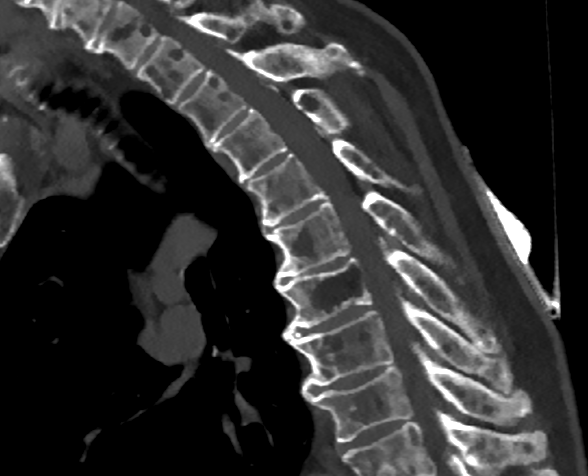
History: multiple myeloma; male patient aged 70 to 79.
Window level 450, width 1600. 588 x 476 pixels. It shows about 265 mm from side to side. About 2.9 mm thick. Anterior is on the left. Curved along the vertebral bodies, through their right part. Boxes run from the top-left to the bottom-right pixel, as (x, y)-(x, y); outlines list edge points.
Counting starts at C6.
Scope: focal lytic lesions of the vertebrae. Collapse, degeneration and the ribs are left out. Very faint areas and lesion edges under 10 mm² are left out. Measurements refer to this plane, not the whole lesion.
Sagittal reconstruction of a spine CT, virtual monoenergetic reconstruction at 40 keV; unenhanced low-dose dual-energy scan.
Levels shown: C6 to T11.
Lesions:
0.5 x 0.3 cm focal lytic lesion, at (78, 21)-(88, 29). 1.4 x 0.6 cm focal lytic lesion, in 2 parts (size of the first), (112, 20)-(136, 41) and (140, 25)-(150, 35). Focal lytic lesion, 1.7 x 0.5 cm, in 2 parts (size of the first), outline (149, 66) (153, 66) (169, 85) (171, 97) (164, 97) (161, 92) (161, 86) (146, 72) (146, 69) and (161, 61)-(182, 83). 0.7 x 0.5 cm focal lytic lesion, at (168, 49)-(182, 60). 1.4 x 0.6 cm focal lytic lesion, at (195, 102)-(214, 129). 0.5 x 0.4 cm focal lytic lesion, at (209, 78)-(217, 88). Focal lytic lesion, 0.6 x 0.4 cm, at (218, 92)-(230, 101). Focal lytic lesion, 1.1 x 0.8 cm, at (242, 145)-(259, 169). 0.9 x 0.6 cm focal lytic lesion, at (301, 94)-(319, 110). Focal lytic lesion, 0.6 x 0.3 cm, at (298, 184)-(308, 197). 1.5 x 1.1 cm focal lytic lesion, at (292, 228)-(318, 257). 2.7 x 1.5 cm focal lytic lesion, outline (352, 265) (360, 271) (360, 295) (350, 296) (342, 300) (338, 305) (334, 305) (329, 312) (314, 308) (311, 303) (311, 292) (316, 285) (327, 278) (346, 272). Focal lytic lesion, 1.0 x 0.7 cm, in 2 parts (size of the first), (324, 336)-(343, 351) and (337, 355)-(345, 362). Focal lytic lesion, 0.5 x 0.4 cm, at (359, 332)-(369, 340). 0.6 x 0.3 cm focal lytic lesion, at (374, 397)-(382, 409).
Total: 15 focal lytic lesions. Largest: 2.7 x 1.5 cm.